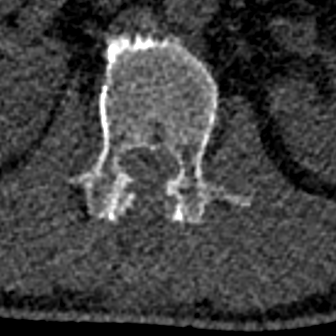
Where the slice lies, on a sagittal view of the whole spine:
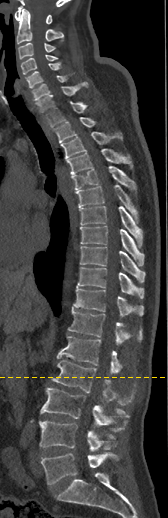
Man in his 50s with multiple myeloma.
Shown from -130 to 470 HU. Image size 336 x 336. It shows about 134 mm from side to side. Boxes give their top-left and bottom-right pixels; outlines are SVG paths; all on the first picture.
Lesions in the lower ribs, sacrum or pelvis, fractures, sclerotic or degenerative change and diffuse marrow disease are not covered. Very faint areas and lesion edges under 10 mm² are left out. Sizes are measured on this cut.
Top picture: transverse CT image centered on the spine, conventional reconstruction; low-dose, no contrast.
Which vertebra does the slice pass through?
Levels in the slice: L1 and L2.
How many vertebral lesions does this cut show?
No focal lytic lesion is marked on this image.